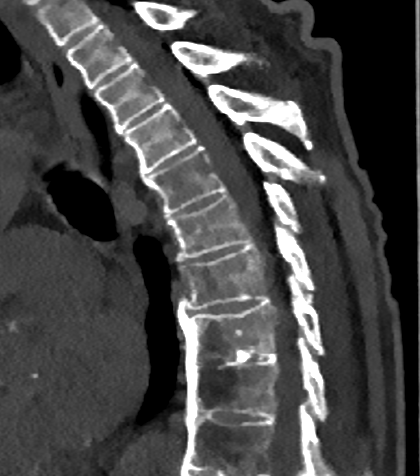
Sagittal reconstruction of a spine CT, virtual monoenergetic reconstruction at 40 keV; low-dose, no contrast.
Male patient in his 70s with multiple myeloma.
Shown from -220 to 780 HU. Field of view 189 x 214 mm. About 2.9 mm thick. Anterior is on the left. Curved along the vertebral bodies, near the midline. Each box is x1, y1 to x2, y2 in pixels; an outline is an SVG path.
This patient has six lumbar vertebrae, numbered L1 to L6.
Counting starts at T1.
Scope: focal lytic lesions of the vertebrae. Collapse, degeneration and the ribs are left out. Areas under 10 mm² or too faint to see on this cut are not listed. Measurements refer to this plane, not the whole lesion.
Vertebrae in view: T1 to T10.
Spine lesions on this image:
- 11 by 5 mm focal osteolytic lesion, at x1=202 y1=268 x2=217 y2=291.
- 16 by 10 mm focal osteolytic lesion, outline M211 321L219 322L220 336L224 343L225 353L209 351L201 343V337L204 335L205 329Z.
- 25 by 18 mm focal osteolytic lesion, in 2 parts (size of the first), outline M204 422L227 427L234 434L233 438L238 437L242 432H245L249 437L247 441L242 443L236 440L226 443L232 454L236 453L241 457L235 465L232 461H225L221 457L203 460L199 456L196 451V434Z and outline M206 367H214L217 370L232 367L238 378L230 392L231 399L226 402L221 401L211 408L206 407L199 397V378L201 376L199 370Z.